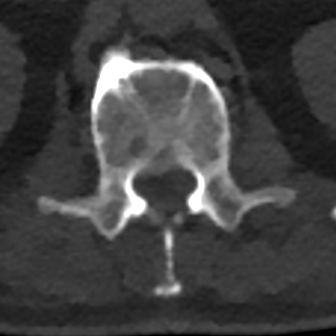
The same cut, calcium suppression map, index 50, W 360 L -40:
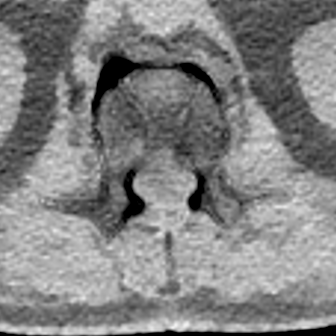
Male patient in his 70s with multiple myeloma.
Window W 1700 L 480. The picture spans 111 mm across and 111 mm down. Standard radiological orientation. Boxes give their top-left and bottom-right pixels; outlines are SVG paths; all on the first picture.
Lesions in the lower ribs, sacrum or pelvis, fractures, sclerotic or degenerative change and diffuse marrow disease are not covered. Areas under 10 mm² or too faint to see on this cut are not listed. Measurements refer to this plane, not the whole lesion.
Top picture: spine CT, axial close-up, 40 keV virtual monoenergetic image; unenhanced low-dose dual-energy scan.
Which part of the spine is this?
The slice lies in the lumbar spine.
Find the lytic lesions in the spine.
- Osteolytic lesion, 7 x 5 mm, at x1=128 y1=137 x2=146 y2=157.